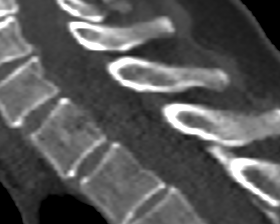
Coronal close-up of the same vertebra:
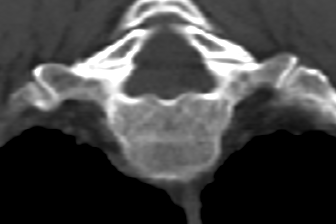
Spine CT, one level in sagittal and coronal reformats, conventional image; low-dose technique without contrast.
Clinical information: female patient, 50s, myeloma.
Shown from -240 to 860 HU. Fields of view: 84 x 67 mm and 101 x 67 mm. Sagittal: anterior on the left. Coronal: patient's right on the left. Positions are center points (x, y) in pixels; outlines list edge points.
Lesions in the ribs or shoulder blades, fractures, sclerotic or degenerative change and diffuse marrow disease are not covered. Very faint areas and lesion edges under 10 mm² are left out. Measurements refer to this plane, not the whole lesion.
The pictures show the cervical and thoracic spine.
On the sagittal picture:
No lytic lesion was outlined on this cut.
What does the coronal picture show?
No lytic lesion is recorded on this cut.